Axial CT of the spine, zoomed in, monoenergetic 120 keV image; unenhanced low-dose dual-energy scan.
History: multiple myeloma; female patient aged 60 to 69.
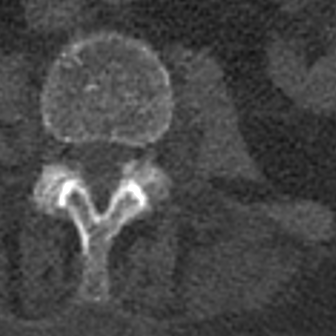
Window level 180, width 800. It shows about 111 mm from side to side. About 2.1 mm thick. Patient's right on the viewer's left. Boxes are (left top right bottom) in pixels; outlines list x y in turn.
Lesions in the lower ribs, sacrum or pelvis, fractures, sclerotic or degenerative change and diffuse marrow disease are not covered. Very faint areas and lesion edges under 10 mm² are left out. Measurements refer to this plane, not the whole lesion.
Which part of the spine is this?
Region: lumbar spine.
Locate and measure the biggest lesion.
22 by 10 mm lytic lesion, at (77 42 144 72).
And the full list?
22 by 10 mm lytic lesion, at (77 42 144 72).
14 by 8 mm lytic lesion, at (103 111 142 135).